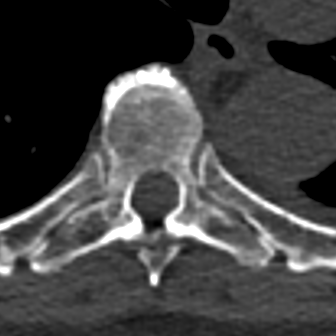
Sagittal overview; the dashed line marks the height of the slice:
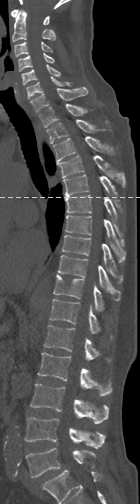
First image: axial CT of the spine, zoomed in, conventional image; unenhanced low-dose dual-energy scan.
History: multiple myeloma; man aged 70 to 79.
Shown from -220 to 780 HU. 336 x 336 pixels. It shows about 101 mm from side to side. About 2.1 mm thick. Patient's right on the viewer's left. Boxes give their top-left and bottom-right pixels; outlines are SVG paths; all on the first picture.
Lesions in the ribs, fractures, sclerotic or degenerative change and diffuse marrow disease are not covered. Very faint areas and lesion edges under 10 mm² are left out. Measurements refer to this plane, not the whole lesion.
Levels in the slice: T5 and T6.
Findings:
No lytic lesion is recorded on this cut.